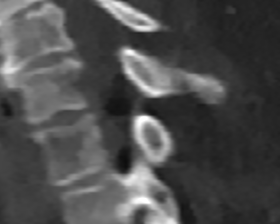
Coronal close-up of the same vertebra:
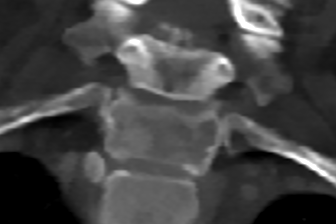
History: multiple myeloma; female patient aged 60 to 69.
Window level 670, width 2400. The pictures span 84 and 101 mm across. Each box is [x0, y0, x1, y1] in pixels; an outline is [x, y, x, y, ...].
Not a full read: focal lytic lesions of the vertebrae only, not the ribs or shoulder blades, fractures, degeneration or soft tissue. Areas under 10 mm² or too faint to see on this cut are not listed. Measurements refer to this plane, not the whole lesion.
Two enlarged CT reformats of a vertebra, sagittal then coronal, monoenergetic 40 keV image; non-contrast, dual-layer spectral CT.
Cervical and thoracic spine.
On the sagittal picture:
- 7 x 4 mm lytic lesion, at [57, 71, 78, 86].
- 11 x 8 mm lytic lesion, at [49, 136, 82, 161].
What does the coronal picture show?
- 12 x 9 mm lytic lesion, outline [171, 58, 194, 74, 190, 77, 186, 73, 183, 74, 183, 79, 167, 91, 163, 88, 164, 77, 157, 69, 157, 65, 160, 61].
- 14 x 12 mm lytic lesion, outline [207, 120, 214, 122, 214, 142, 203, 150, 204, 156, 200, 161, 193, 161, 185, 148, 185, 141, 173, 126, 187, 126, 191, 129, 192, 139, 197, 141, 202, 135, 199, 125].
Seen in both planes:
The lesion at [57, 71, 78, 86] (sagittal) is the one at [157, 58, 194, 91] (coronal): 6 mm front to back, 11 mm side to side, 10 mm tall.
The lesion at [49, 136, 82, 161] (sagittal) is the one at [173, 120, 214, 161] (coronal): 10 mm front to back, 12 mm side to side, 12 mm tall.